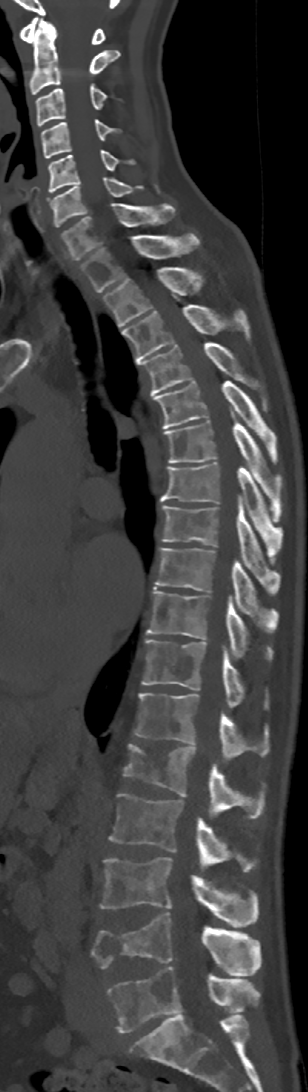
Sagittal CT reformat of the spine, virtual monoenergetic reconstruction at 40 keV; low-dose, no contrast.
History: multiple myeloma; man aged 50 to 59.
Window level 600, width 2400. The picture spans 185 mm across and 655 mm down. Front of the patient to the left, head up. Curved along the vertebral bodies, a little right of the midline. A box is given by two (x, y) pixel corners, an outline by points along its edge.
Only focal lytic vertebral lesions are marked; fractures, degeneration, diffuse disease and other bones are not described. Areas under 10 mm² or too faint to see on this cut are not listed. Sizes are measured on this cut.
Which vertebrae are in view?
Levels shown: C1 to L5.
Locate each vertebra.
C1: (20, 17)-(105, 44); C2: (30, 19)-(119, 94); C3: (36, 83)-(108, 125); C4: (41, 120)-(120, 157); C5: (49, 150)-(134, 192); C6: (49, 177)-(140, 226); C7: (61, 204)-(174, 259); T1: (81, 234)-(199, 291); T2: (103, 267)-(201, 326); T3: (123, 305)-(248, 362); T4: (140, 342)-(265, 408); T5: (154, 381)-(277, 458); T6: (165, 421)-(280, 504); T7: (160, 462)-(282, 555); T8: (163, 496)-(277, 592); T9: (155, 549)-(277, 631); T10: (146, 591)-(271, 656); T11: (141, 640)-(267, 707); T12: (134, 694)-(268, 760); L1: (123, 744)-(262, 817); L2: (109, 793)-(254, 871); L3: (100, 857)-(257, 926); L4: (92, 913)-(260, 976); L5: (107, 967)-(259, 1032)
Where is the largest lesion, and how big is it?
24 by 13 mm focal osteolytic lesion, outline (143, 757) (166, 757) (166, 766) (163, 769) (167, 777) (164, 781) (168, 782) (170, 784) (169, 786) (158, 780) (160, 777) (160, 769) (154, 768) (154, 765) (152, 763) (149, 763) (148, 761) (143, 761).
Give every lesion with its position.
- 14 by 10 mm focal osteolytic lesion, outline (94, 262) (102, 264) (109, 270) (109, 275) (106, 280) (103, 281) (94, 279) (92, 276) (88, 274) (88, 267) (90, 264).
- 7 by 4 mm focal osteolytic lesion, at (127, 305)-(136, 312).
- 10 by 6 mm focal osteolytic lesion, at (138, 326)-(148, 340).
- 9 by 5 mm focal osteolytic lesion, in 2 parts (size of the first), (155, 374)-(162, 388) and (166, 369)-(179, 376).
- 4 by 3 mm focal osteolytic lesion, at (166, 407)-(171, 412).
- 17 by 7 mm focal osteolytic lesion, at (174, 431)-(185, 457).
- 16 by 4 mm focal osteolytic lesion, at (246, 484)-(254, 508).
- 5 by 3 mm focal osteolytic lesion, at (177, 555)-(182, 562).
- 16 by 7 mm focal osteolytic lesion, at (157, 599)-(168, 625).
- 5 by 4 mm focal osteolytic lesion, at (189, 600)-(196, 607).
- 5 by 2 mm focal osteolytic lesion, at (205, 598)-(208, 606).
- 17 by 14 mm focal osteolytic lesion, outline (188, 655) (193, 658) (193, 669) (191, 672) (191, 676) (184, 680) (179, 680) (169, 670) (166, 663) (169, 663) (173, 666) (178, 661) (178, 658) (185, 657).
- 20 by 7 mm focal osteolytic lesion, at (167, 700)-(179, 733).
- 24 by 13 mm focal osteolytic lesion, outline (143, 757) (166, 757) (166, 766) (163, 769) (167, 777) (164, 781) (168, 782) (170, 784) (169, 786) (158, 780) (160, 777) (160, 769) (154, 768) (154, 765) (152, 763) (149, 763) (148, 761) (143, 761).
- 9 by 6 mm focal osteolytic lesion, at (151, 830)-(160, 841).
- 16 by 11 mm focal osteolytic lesion, outline (114, 880) (120, 880) (125, 887) (125, 892) (128, 894) (122, 899) (120, 904) (111, 905) (110, 896) (112, 893) (112, 889) (114, 887) (112, 885) (112, 882).
- 5 by 4 mm focal osteolytic lesion, at (241, 890)-(248, 897).
- 14 by 12 mm focal osteolytic lesion, outline (104, 936) (112, 937) (115, 940) (119, 941) (120, 951) (118, 954) (107, 954) (103, 958) (103, 956) (100, 954) (100, 943).
- 21 by 12 mm focal osteolytic lesion, outline (160, 925) (164, 925) (166, 929) (165, 941) (162, 943) (163, 946) (166, 946) (166, 957) (164, 959) (157, 954) (151, 954) (146, 950) (146, 946) (149, 946) (154, 942) (154, 935) (160, 929).
- 6 by 4 mm focal osteolytic lesion, at (127, 1010)-(135, 1017).
- 19 by 12 mm focal osteolytic lesion, outline (165, 973) (169, 973) (171, 976) (171, 1002) (168, 1002) (166, 1004) (162, 1002) (157, 1002) (156, 996) (151, 993) (151, 986) (153, 983) (157, 981) (160, 982) (161, 975).